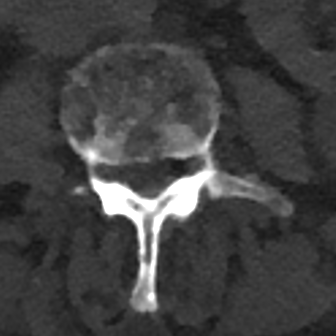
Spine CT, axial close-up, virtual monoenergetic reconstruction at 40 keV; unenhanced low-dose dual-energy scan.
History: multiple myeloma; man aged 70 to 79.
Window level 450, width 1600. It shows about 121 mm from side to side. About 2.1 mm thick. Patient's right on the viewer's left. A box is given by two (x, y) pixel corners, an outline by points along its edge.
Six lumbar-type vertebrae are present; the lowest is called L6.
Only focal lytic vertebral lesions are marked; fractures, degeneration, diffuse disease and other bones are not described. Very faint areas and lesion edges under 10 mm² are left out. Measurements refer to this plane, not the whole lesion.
The slice lies in the lumbar spine.
Level: L4.
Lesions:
| Finding | Size | Location |
|---|---|---|
| osteolytic lesion | 2.4 x 1.6 cm | in 5 parts (size of the first), outline (133, 49) (139, 52) (141, 59) (147, 59) (153, 51) (162, 51) (166, 54) (166, 60) (162, 63) (164, 68) (161, 76) (163, 79) (158, 80) (155, 76) (152, 77) (145, 69) (137, 77) (137, 95) (130, 91) (127, 80) (120, 80) (113, 76) (112, 71) (106, 72) (103, 69) (107, 63) (117, 65) (122, 72) (124, 70) (124, 55), (73, 87)-(96, 140), (127, 119)-(157, 156), (169, 85)-(196, 121) and (89, 69)-(101, 96) |